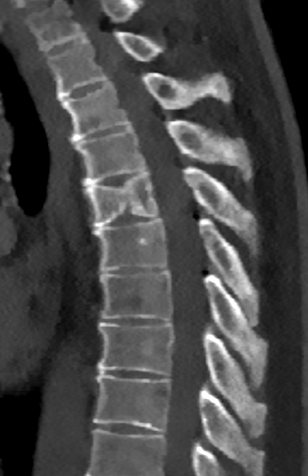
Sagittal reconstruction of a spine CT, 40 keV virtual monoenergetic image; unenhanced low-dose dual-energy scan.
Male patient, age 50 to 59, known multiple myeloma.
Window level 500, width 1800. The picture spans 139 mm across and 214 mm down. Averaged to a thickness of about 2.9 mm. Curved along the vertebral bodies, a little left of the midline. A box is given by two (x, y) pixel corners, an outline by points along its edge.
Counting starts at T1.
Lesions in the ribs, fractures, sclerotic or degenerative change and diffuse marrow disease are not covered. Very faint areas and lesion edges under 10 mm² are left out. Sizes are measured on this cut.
Vertebrae in view: T1 to T10.
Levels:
T1: (28, 0)-(138, 50); T2: (48, 31)-(159, 98); T3: (63, 73)-(231, 140); T4: (76, 120)-(251, 184); T5: (86, 167)-(255, 242); T6: (95, 218)-(257, 325); T7: (100, 271)-(266, 385); T8: (97, 323)-(266, 435); T9: (93, 374)-(262, 475); T10: (85, 430)-(220, 475)
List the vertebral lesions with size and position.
0.8 x 0.6 cm focal lytic lesion, at (124, 296)-(141, 309). 0.6 x 0.5 cm focal lytic lesion, at (156, 383)-(166, 395).
Total: two focal lytic lesions. The largest measures 0.8 x 0.6 cm.